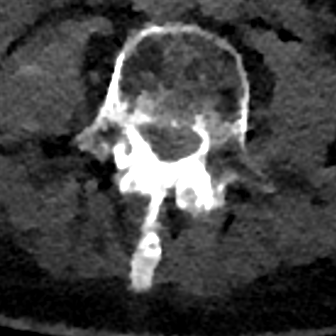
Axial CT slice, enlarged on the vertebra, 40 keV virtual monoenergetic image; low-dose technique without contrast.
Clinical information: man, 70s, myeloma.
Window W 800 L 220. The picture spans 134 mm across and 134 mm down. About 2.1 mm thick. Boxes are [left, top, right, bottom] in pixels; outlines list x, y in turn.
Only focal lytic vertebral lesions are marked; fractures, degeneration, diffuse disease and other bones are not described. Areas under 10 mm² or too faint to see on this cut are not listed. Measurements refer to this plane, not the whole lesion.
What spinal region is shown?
Region: lumbar spine.
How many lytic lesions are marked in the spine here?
Four osteolytic lesions.
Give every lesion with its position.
- 0.7 x 0.6 cm osteolytic lesion, at [103, 127, 119, 142].
- 2.6 x 1.7 cm osteolytic lesion, outline [146, 36, 153, 37, 163, 51, 163, 77, 159, 79, 151, 71, 143, 72, 143, 78, 150, 86, 132, 98, 120, 89, 122, 67, 125, 59, 137, 51, 137, 44].
- 1.3 x 0.9 cm osteolytic lesion, at [216, 88, 237, 118].
- 0.7 x 0.4 cm osteolytic lesion, at [217, 51, 233, 61].